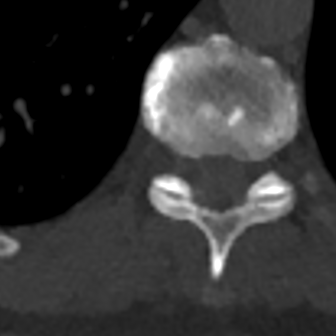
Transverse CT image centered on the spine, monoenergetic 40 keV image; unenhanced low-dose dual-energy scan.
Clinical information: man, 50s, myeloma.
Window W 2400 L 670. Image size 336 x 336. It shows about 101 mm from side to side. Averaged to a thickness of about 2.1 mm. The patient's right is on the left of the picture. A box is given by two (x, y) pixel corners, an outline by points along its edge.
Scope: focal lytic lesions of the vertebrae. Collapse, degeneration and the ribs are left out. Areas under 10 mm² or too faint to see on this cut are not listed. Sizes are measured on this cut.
Region: thoracic spine.
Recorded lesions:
No focal lytic lesion is marked on this image.